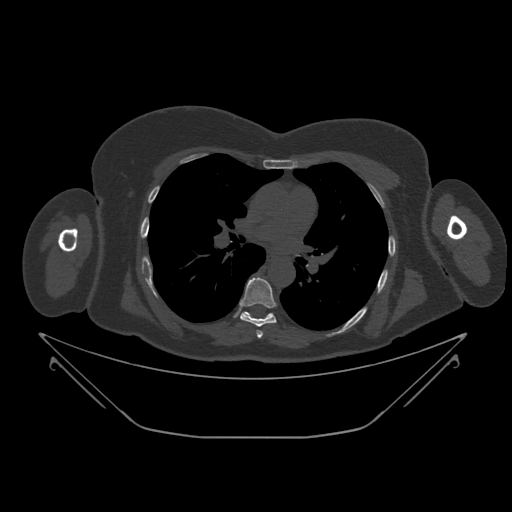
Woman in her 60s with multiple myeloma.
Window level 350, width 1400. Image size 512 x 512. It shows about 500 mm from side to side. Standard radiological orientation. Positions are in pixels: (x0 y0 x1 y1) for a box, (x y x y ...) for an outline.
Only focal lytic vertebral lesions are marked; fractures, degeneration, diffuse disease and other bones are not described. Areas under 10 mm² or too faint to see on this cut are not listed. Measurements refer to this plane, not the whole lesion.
Axial CT slice of the trunk, conventional reconstruction; non-contrast, dual-layer spectral CT.
Region: thoracic spine.
The slice cuts parts of T6 and T7.
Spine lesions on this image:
No lytic lesion was outlined on this cut.